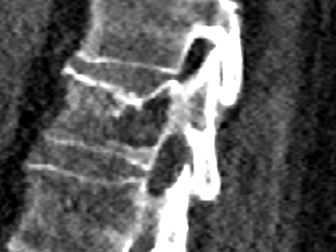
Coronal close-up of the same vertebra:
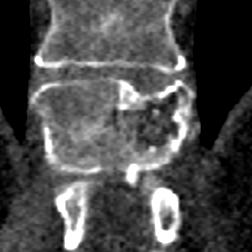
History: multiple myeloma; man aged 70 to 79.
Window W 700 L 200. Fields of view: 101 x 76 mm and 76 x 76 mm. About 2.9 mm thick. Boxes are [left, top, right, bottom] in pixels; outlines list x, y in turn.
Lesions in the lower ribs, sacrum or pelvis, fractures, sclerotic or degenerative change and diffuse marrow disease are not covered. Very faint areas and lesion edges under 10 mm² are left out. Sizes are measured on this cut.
Sagittal and coronal CT close-ups of one vertebra, standard (polyenergetic) image; low-dose technique without contrast.
Thoracic and lumbar spine.
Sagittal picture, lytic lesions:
2.1 x 1.3 cm focal lytic lesion, at [111, 95, 170, 145].
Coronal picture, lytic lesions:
2.3 x 1.4 cm focal lytic lesion, outline [181, 89, 184, 91, 171, 111, 171, 119, 177, 132, 168, 134, 163, 145, 143, 146, 138, 151, 136, 124, 145, 119, 134, 111, 143, 110, 147, 102, 159, 103].
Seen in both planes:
The lesion at [111, 95, 170, 145] (sagittal) is the one at [134, 89, 184, 151] (coronal): 18 mm front to back, 15 mm side to side, 19 mm tall.